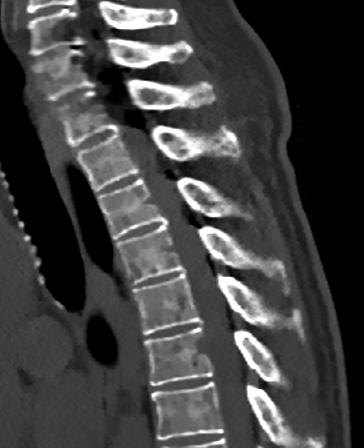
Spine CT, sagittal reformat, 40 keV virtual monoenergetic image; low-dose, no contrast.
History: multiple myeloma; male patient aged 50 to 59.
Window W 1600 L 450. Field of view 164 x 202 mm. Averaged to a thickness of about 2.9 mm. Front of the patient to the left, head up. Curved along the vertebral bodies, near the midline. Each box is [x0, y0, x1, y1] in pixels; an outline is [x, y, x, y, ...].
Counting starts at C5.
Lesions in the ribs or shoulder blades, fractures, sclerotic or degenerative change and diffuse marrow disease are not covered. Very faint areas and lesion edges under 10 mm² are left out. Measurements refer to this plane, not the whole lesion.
The image shows C5 to T8.
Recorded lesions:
Osteolytic lesion, 16 x 11 mm, outline [66, 17, 75, 24, 75, 35, 73, 38, 70, 41, 51, 41, 47, 43, 44, 40, 44, 37, 50, 33, 57, 21].
Osteolytic lesion, 6 x 4 mm, at [39, 71, 51, 81].
Osteolytic lesion, 9 x 6 mm, at [71, 55, 86, 70].
Osteolytic lesion, 8 x 3 mm, at [129, 263, 140, 277].
Osteolytic lesion, 7 x 3 mm, at [178, 294, 185, 308].
Osteolytic lesion, 13 x 7 mm, at [183, 337, 207, 352].